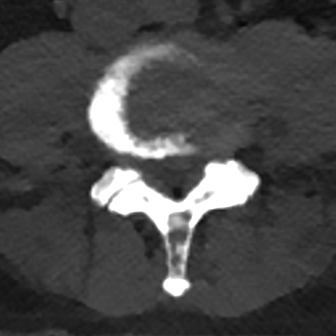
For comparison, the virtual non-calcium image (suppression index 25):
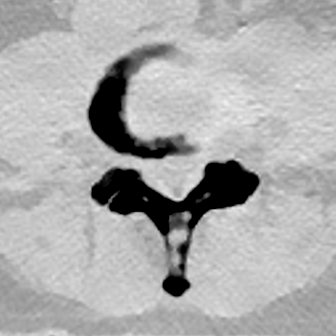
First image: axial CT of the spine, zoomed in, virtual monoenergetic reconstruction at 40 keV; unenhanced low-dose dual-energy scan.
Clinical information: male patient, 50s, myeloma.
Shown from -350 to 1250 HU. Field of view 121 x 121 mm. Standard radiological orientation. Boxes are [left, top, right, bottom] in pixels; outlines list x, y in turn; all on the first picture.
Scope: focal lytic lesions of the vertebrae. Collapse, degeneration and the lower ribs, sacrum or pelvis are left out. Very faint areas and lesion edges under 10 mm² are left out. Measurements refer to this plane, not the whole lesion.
Region: lumbar spine.
The vertebra's cross-section is at [89, 58, 244, 295].
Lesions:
0.6 x 0.4 cm osteolytic lesion, at [171, 230, 186, 242].